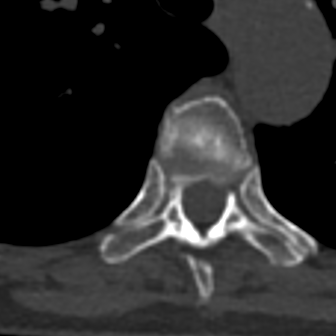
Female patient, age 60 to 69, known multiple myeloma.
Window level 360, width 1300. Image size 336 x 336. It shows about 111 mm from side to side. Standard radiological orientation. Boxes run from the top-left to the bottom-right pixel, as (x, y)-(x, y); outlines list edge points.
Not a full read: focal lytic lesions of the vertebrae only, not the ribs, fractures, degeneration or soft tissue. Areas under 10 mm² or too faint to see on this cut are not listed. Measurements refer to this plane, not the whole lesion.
Axial CT of the spine, zoomed in, standard (polyenergetic) image; unenhanced low-dose dual-energy scan.
Thoracic spine.
The slice cuts parts of T5 and T6.
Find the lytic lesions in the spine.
No lytic lesion was outlined on this cut.